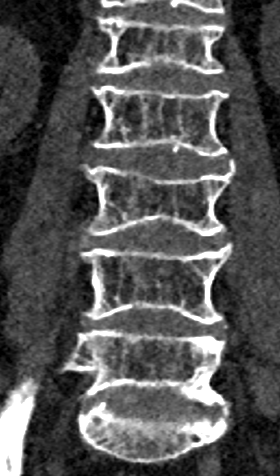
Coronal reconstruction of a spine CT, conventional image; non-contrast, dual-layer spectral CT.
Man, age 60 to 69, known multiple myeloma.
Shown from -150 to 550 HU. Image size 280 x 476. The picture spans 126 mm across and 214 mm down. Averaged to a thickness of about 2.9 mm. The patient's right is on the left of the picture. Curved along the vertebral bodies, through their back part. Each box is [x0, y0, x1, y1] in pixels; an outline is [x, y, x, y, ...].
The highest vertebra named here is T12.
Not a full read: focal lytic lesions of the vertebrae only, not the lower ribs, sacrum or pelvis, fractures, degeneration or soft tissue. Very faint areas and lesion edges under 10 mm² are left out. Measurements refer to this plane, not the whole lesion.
Levels shown: T12 to L5.
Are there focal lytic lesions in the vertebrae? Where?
Focal lytic lesion, 2.1 x 1.1 cm, at [117, 27, 152, 64].
Focal lytic lesion, 1.2 x 0.8 cm, at [186, 36, 204, 60].
Focal lytic lesion, 1.6 x 1.2 cm, seen as 2 separate areas, of which the first was measured, [115, 97, 141, 131] and [110, 130, 122, 139].
Focal lytic lesion, 1.5 x 1.0 cm, seen as 4 separate areas, of which the first was measured, [184, 111, 208, 144], [162, 102, 174, 119], [149, 99, 159, 116] and [149, 126, 158, 138].
Focal lytic lesion, 3.2 x 1.7 cm, seen as 2 separate areas, of which the first was measured, outline [197, 183, 202, 185, 204, 194, 202, 202, 206, 204, 206, 211, 202, 219, 184, 219, 176, 210, 171, 215, 161, 209, 149, 213, 147, 209, 142, 210, 138, 205, 140, 195, 150, 201, 154, 197, 153, 186, 161, 186, 172, 192, 170, 203, 176, 209, 186, 204, 177, 198, 177, 188, 184, 189, 186, 194, 193, 194] and outline [106, 174, 119, 176, 121, 180, 128, 183, 128, 190, 130, 193, 124, 198, 126, 204, 123, 209, 110, 199, 112, 187, 103, 180, 103, 177].
Focal lytic lesion, 3.1 x 2.2 cm, seen as 2 separate areas, of which the first was measured, outline [101, 258, 119, 259, 117, 269, 120, 278, 117, 285, 121, 287, 125, 274, 130, 274, 133, 277, 135, 292, 141, 289, 147, 290, 151, 286, 142, 269, 147, 261, 156, 260, 159, 265, 153, 278, 157, 291, 156, 297, 146, 300, 135, 295, 123, 303, 117, 293, 113, 297, 115, 306, 110, 306, 106, 297, 108, 292, 106, 286, 109, 281, 103, 272] and outline [173, 260, 178, 260, 186, 265, 186, 273, 194, 273, 202, 278, 202, 300, 194, 308, 195, 313, 186, 308, 184, 299, 173, 303, 168, 296, 171, 286, 163, 278, 170, 273].
Focal lytic lesion, 0.6 x 0.3 cm, at [82, 346, 89, 356].
Focal lytic lesion, 2.3 x 1.7 cm, outline [115, 340, 118, 340, 122, 346, 119, 350, 119, 357, 123, 361, 130, 351, 135, 356, 139, 356, 144, 342, 154, 342, 158, 353, 156, 360, 147, 365, 148, 375, 146, 377, 129, 377, 127, 375, 127, 365, 125, 363, 117, 365, 117, 357, 108, 355, 112, 349, 115, 352, 119, 350, 116, 348].
Focal lytic lesion, 1.6 x 0.9 cm, outline [186, 343, 191, 357, 193, 359, 200, 357, 200, 362, 193, 365, 193, 371, 191, 375, 187, 377, 184, 376, 184, 360, 181, 356, 181, 351].